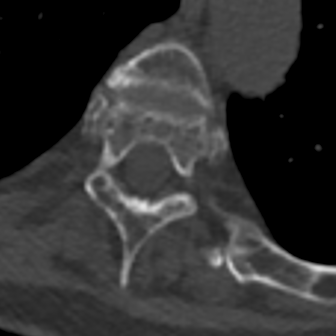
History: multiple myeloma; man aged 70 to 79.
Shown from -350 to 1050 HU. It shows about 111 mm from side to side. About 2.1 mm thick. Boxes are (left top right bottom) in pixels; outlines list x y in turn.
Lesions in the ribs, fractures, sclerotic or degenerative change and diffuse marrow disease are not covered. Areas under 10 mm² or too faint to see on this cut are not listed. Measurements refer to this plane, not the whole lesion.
Axial CT of the spine, zoomed in, standard (polyenergetic) image; unenhanced low-dose dual-energy scan.
The slice lies in the thoracic spine.
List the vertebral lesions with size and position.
Focal osteolytic lesion, 18 x 8 mm, at (141 52 193 78).
In all, one focal osteolytic lesion on this image.